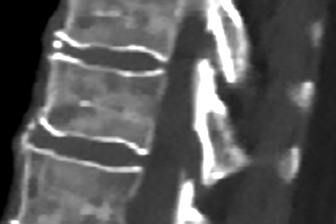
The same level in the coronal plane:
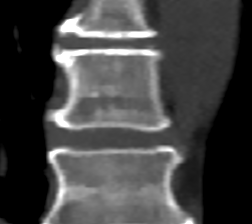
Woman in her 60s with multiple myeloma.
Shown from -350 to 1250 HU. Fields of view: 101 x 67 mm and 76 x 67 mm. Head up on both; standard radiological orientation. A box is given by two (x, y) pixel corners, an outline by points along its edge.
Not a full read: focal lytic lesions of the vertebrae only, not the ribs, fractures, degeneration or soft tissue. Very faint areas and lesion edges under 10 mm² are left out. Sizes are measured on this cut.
Two enlarged CT reformats of a vertebra, sagittal then coronal, monoenergetic 40 keV image; low-dose, no contrast.
The pictures show the thoracic spine.
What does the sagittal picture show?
Focal osteolytic lesion, 6 mm, at (74, 17)-(92, 28).
Focal osteolytic lesion, 10 mm, at (49, 105)-(79, 124).
Focal osteolytic lesion, 6 mm, at (104, 73)-(118, 92).
Focal osteolytic lesion, 6 mm, at (28, 179)-(37, 197).
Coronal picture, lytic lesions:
Focal osteolytic lesion, 14 mm, outline (102, 96) (117, 97) (121, 102) (111, 102) (106, 108) (96, 105) (87, 118) (76, 114) (79, 102) (83, 98).
Focal osteolytic lesion, partly visible, at (59, 206)-(68, 223).
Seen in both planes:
The lesion at (49, 105)-(79, 124) (sagittal) is the one at (76, 96)-(121, 118) (coronal): 9 mm front to back, 14 mm side to side, 7 mm tall.